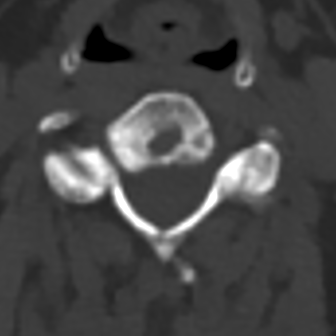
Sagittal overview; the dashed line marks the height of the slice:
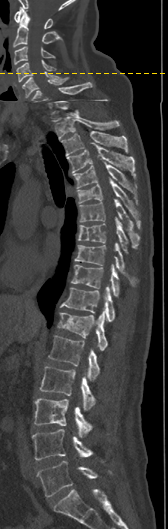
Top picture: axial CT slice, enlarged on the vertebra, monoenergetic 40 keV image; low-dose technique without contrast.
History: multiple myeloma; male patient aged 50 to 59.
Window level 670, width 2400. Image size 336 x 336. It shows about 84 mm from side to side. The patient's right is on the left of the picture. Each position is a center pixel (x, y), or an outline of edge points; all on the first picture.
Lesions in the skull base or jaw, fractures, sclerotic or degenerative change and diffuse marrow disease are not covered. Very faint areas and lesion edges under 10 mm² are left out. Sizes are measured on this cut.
Levels in the slice: C4 and C5.
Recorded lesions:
- Osteolytic lesion, 1.0 x 0.5 cm, outline (175, 126) (180, 130) (180, 142) (163, 155) (152, 155) (148, 144) (162, 130).